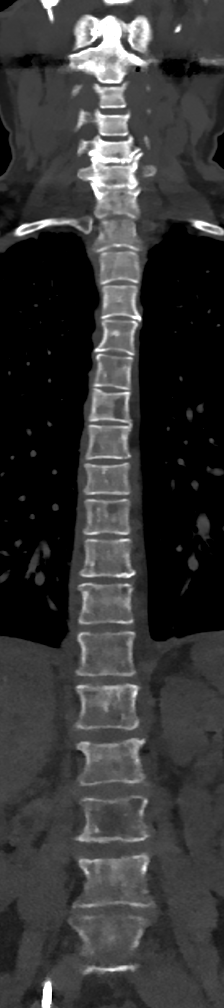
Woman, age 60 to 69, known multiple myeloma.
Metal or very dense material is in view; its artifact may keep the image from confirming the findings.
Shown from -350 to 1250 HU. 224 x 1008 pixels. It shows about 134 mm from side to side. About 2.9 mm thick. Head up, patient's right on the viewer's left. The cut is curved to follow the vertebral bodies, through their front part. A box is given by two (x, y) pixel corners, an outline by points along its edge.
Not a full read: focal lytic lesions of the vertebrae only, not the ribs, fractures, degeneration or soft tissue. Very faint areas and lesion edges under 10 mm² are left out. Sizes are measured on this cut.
Coronal CT reformat of the spine, virtual monoenergetic reconstruction at 40 keV; non-contrast, dual-layer spectral CT.
The image shows C1 to L5.
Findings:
- Focal osteolytic lesion, 13 by 7 mm, at (113, 397)-(124, 418).
- Focal osteolytic lesion, 6 by 4 mm, at (92, 442)-(99, 451).
- Focal osteolytic lesion, 8 by 5 mm, at (107, 505)-(119, 513).
- Focal osteolytic lesion, 4 by 3 mm, at (121, 588)-(127, 593).
- Focal osteolytic lesion, 8 by 4 mm, at (117, 664)-(128, 671).
- Focal osteolytic lesion, 5 by 4 mm, at (118, 641)-(125, 647).
- Focal osteolytic lesion, 8 by 3 mm, at (84, 692)-(96, 696).
- Focal osteolytic lesion, 12 by 8 mm, seen as 2 separate areas, of which the first was measured, (108, 704)-(120, 721) and (122, 693)-(130, 707).
- Focal osteolytic lesion, 6 by 3 mm, at (110, 763)-(119, 767).
- Focal osteolytic lesion, 35 by 23 mm, outline (131, 799) (141, 799) (142, 801) (137, 810) (137, 818) (129, 823) (130, 827) (138, 831) (141, 836) (132, 836) (126, 833) (119, 833) (114, 836) (96, 835) (101, 831) (92, 822) (91, 812) (116, 803) (122, 805) (125, 809) (129, 806).